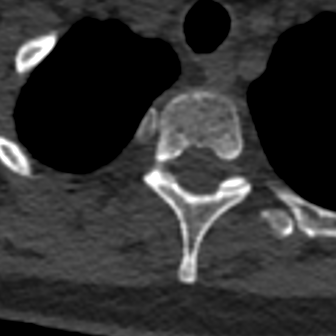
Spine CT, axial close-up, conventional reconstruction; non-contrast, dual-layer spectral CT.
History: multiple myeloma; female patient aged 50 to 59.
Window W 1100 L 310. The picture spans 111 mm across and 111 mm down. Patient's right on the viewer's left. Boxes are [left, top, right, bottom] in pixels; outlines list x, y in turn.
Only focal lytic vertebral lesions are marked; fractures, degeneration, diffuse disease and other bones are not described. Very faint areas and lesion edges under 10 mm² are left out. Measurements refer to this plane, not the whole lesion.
Region: thoracic spine.
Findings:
No lytic lesion is recorded on this cut.